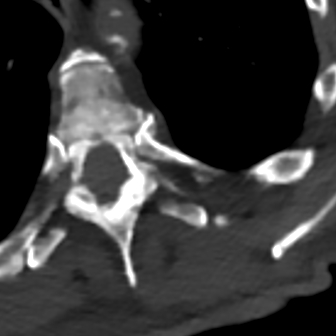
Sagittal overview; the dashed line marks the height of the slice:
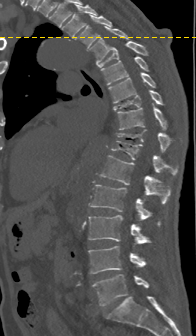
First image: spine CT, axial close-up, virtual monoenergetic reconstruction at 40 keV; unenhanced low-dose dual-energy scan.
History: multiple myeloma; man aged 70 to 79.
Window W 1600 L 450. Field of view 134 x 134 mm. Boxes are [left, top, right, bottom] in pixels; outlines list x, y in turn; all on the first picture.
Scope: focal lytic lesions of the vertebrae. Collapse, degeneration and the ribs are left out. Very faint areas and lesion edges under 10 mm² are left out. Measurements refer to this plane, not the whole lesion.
Levels in the slice: T3, T4, T5 and T6.
Spine lesions on this image:
- 8 x 4 mm focal lytic lesion, at [62, 96, 79, 112].
- 11 x 6 mm focal lytic lesion, at [99, 84, 124, 100].